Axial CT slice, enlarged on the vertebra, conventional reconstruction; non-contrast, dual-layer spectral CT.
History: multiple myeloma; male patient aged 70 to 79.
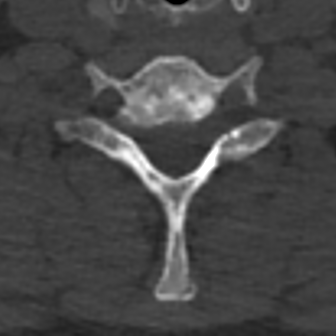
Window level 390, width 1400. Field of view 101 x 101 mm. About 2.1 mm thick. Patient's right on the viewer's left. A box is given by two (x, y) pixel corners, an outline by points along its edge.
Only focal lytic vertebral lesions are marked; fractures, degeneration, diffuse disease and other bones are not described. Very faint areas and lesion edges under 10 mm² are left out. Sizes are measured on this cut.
The slice lies in the cervical spine.
Lesions:
No lytic lesion is recorded on this cut.